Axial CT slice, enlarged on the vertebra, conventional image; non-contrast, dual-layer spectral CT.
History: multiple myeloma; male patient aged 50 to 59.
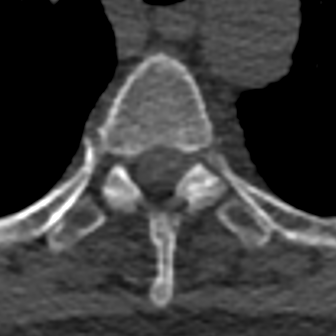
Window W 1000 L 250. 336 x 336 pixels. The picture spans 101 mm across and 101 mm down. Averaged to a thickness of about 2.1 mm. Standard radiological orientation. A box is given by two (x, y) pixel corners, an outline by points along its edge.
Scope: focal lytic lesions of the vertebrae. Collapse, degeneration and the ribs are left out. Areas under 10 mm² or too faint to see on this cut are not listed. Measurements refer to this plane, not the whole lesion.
Thoracic spine.
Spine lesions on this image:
No focal lytic lesion is marked on this image.